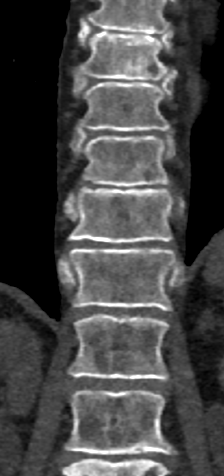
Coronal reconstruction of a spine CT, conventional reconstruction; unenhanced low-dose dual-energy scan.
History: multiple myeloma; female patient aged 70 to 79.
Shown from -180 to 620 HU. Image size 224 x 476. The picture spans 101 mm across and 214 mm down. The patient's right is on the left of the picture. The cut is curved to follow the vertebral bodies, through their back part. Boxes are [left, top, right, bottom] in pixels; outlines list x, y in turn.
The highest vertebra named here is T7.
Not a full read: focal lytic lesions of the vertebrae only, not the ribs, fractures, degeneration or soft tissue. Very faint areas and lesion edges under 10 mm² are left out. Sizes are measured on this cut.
Vertebrae in view: T7 to L3.
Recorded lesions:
5 by 4 mm focal lytic lesion, at [147, 65, 157, 74].
5 by 4 mm focal lytic lesion, at [143, 171, 153, 180].
10 by 5 mm focal lytic lesion, at [95, 351, 107, 369].
15 by 12 mm focal lytic lesion, in 2 parts (size of the first), [78, 415, 103, 446] and [110, 428, 120, 443].